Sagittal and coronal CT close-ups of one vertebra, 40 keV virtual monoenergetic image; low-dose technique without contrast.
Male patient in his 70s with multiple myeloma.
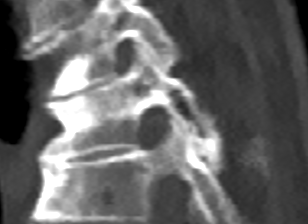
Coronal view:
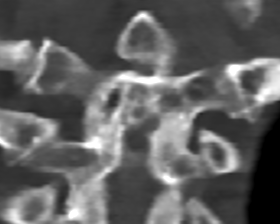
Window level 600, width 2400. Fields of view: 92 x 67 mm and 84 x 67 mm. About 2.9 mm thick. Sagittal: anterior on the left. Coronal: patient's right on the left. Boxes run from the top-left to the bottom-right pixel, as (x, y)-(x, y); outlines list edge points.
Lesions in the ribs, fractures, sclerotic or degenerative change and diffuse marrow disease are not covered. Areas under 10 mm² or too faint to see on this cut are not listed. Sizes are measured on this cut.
Region: thoracic spine.
Centered on T4. Neighbors in view: T2, T3, T5 and T6.
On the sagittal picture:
6 mm focal osteolytic lesion, at (176, 101)-(188, 118). 5 mm focal osteolytic lesion, at (101, 186)-(113, 203).
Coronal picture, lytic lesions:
Focal osteolytic lesion, 5 mm, at (105, 93)-(117, 109).
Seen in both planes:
Sagittal (176, 101)-(188, 118) matches coronal (105, 93)-(117, 109); AP 4 mm, transverse 4 mm, craniocaudal 5 mm.